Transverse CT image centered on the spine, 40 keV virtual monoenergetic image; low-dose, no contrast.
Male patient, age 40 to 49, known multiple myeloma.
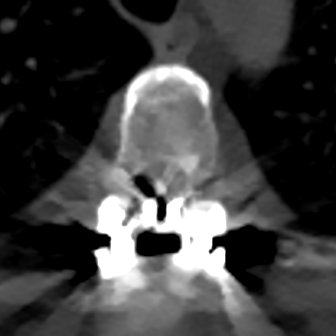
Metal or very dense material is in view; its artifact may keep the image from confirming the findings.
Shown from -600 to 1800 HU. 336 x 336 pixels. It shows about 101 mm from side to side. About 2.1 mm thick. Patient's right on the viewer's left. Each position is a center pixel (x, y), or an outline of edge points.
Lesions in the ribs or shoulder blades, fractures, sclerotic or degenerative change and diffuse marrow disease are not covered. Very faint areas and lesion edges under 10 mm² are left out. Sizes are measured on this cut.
Thoracic spine.
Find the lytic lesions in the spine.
No lytic lesion was outlined on this cut.